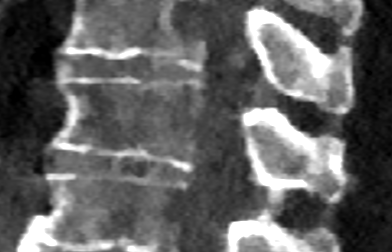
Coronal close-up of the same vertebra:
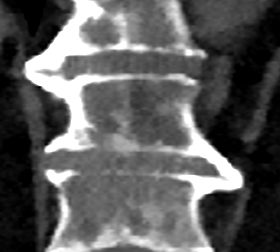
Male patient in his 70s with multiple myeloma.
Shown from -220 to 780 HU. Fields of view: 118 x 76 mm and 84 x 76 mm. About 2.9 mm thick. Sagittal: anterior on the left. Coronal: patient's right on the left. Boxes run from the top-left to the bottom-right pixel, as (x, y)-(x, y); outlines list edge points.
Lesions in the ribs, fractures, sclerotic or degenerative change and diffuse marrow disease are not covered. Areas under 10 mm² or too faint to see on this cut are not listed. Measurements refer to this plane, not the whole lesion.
Two enlarged CT reformats of a vertebra, sagittal then coronal, virtual monoenergetic reconstruction at 40 keV; non-contrast, dual-layer spectral CT.
The pictures show the thoracic spine.
Centered on T11. Also in view: T9, T10 and T12.
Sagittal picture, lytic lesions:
[{"label": "osteolytic lesion", "size": "partly visible", "location": "outline (185, 0) (198, 0) (202, 10) (199, 32) (201, 38) (188, 44) (180, 38) (170, 23) (170, 13) (174, 4)"},
{"label": "osteolytic lesion", "size": "23 mm", "location": "outline (73, 84) (100, 84) (101, 94) (113, 102) (111, 118) (116, 122) (114, 134) (119, 140) (116, 146) (111, 147) (103, 143) (99, 131) (82, 127) (82, 121) (94, 112) (88, 96) (76, 92)"},
{"label": "osteolytic lesion", "size": "12 mm", "location": "outline (128, 205) (136, 211) (132, 233) (128, 235) (123, 232) (107, 237) (105, 229) (111, 222) (111, 214)"}]
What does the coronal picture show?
[{"label": "osteolytic lesion", "size": "10 mm", "location": "outline (99, 19) (109, 21) (116, 36) (115, 42) (100, 44) (88, 38) (86, 29)"},
{"label": "osteolytic lesion", "size": "21 mm", "location": "outline (134, 80) (144, 80) (146, 90) (156, 95) (160, 95) (169, 84) (180, 86) (155, 103) (155, 112) (164, 116) (165, 124) (174, 133) (173, 138) (164, 131) (157, 134) (148, 122) (138, 130) (131, 127) (133, 111) (130, 108) (130, 93) (136, 89)"},
{"label": "osteolytic lesion", "size": "5 mm", "location": "(162, 214)-(176, 229)"}]
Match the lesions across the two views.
Sagittal (72, 84)-(119, 147) matches coronal (130, 80)-(180, 138); AP 14 mm, transverse 15 mm, craniocaudal 19 mm.